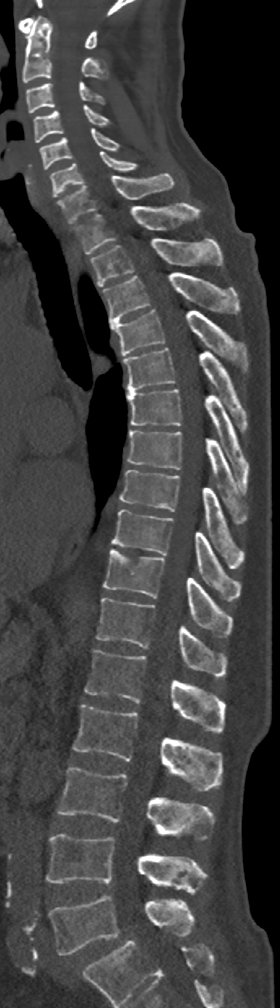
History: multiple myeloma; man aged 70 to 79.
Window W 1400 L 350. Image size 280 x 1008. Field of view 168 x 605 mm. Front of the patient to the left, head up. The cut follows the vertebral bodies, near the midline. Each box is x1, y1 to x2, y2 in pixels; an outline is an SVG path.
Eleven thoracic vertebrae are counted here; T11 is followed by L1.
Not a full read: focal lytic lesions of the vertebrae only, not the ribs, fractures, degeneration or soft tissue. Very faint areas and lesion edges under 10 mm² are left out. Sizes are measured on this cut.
Spine CT, sagittal reformat, conventional reconstruction; unenhanced low-dose dual-energy scan.
Vertebrae in view: C1 to L5.
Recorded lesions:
Focal osteolytic lesion, 4 x 3 mm, at x1=59 y1=149 x2=64 y2=155. 5 x 4 mm focal osteolytic lesion, at x1=116 y1=266 x2=122 y2=273. 14 x 5 mm focal osteolytic lesion, at x1=56 y1=914 x2=68 y2=935.
Total: three focal osteolytic lesions. Largest: 14 x 5 mm.